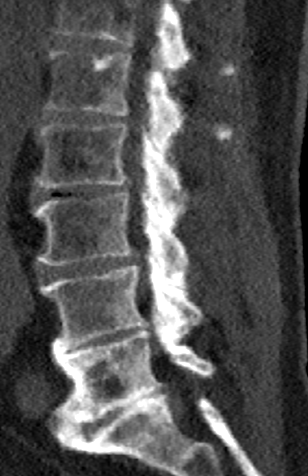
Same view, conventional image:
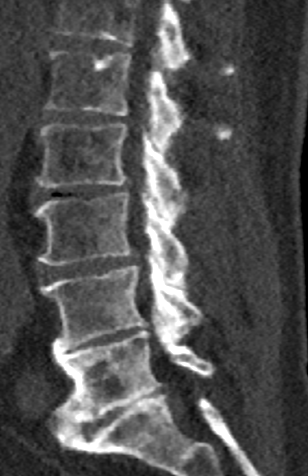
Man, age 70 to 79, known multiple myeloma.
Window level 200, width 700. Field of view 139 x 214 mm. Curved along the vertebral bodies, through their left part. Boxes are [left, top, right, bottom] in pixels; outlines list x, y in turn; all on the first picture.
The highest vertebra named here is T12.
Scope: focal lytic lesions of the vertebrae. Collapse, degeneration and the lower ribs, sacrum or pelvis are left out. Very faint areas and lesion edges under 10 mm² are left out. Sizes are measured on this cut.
Top picture: sagittal reconstruction of a spine CT, 120 keV virtual monoenergetic image; low-dose, no contrast.
Vertebrae in view: T12 to L5.
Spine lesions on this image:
- 10 by 7 mm osteolytic lesion, at [58, 150, 74, 171].
- 4 by 3 mm osteolytic lesion, at [80, 162, 87, 168].
- 9 by 6 mm osteolytic lesion, at [93, 360, 107, 377].
- 10 by 7 mm osteolytic lesion, at [106, 376, 122, 396].